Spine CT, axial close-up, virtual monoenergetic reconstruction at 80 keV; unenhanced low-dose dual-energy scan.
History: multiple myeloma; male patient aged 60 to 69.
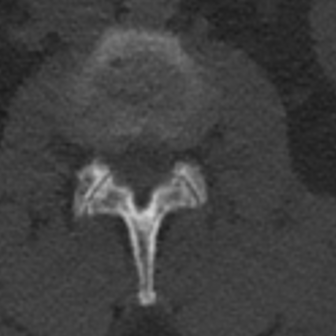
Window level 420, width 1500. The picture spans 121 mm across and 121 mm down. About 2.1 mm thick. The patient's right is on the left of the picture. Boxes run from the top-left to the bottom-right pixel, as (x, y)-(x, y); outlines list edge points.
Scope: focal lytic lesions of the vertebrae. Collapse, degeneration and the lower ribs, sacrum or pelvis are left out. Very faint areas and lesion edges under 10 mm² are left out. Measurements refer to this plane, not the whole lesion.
The slice lies in the lumbar spine.
Spine lesions on this image:
No focal lytic lesion is marked on this image.